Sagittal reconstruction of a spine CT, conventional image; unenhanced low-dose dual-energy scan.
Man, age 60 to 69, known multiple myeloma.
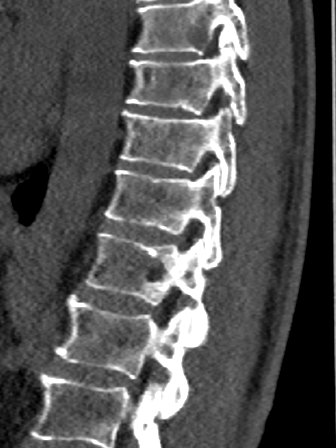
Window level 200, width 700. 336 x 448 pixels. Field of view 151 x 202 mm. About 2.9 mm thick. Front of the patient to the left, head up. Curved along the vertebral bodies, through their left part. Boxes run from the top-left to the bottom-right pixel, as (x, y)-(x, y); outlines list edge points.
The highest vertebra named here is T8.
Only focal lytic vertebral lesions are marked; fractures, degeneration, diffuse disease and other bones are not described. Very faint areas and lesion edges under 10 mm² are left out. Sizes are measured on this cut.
Vertebrae in view: T8 to L2.
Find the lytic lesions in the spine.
| Label | Size on this cut | Position |
|---|---|---|
| focal lytic lesion | 14 x 9 mm, about 80 HU inside | (187, 19)-(207, 48) |
| focal lytic lesion | 6 x 2 mm | (145, 68)-(150, 81) |
| focal lytic lesion | 6 x 4 mm | (94, 266)-(105, 277) |
| focal lytic lesion | 9 x 6 mm, about -10 HU inside | (147, 265)-(163, 281) |
| focal lytic lesion | 6 x 4 mm | (78, 324)-(89, 335) |